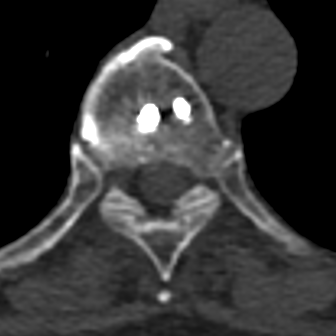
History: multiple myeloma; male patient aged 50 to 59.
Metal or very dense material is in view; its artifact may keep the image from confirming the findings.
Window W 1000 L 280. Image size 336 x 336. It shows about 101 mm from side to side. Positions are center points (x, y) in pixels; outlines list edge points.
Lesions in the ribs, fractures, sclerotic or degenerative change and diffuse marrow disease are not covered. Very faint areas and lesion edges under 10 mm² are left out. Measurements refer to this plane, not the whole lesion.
Transverse CT image centered on the spine, standard (polyenergetic) image; non-contrast, dual-layer spectral CT.
The slice lies in the thoracic spine.
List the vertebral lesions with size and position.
No focal lytic lesion is marked on this image.